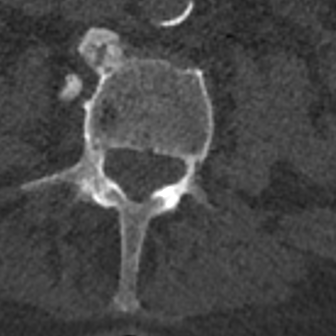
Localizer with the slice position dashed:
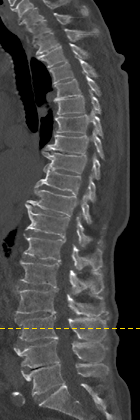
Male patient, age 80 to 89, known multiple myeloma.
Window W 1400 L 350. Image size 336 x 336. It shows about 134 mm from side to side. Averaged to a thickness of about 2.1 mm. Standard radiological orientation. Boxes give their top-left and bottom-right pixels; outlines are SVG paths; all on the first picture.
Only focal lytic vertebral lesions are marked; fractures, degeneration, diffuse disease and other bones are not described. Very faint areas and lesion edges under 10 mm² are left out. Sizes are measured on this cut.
First image: spine CT, axial close-up, standard (polyenergetic) image; low-dose technique without contrast.
Level: L3.
The vertebra's cross-section is at x1=22 y1=30 x2=213 y2=310.
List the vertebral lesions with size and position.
Focal lytic lesion, 9 x 6 mm, at x1=99 y1=102 x2=115 y2=124; attenuation near -20 HU.
Summary: one focal lytic lesion.